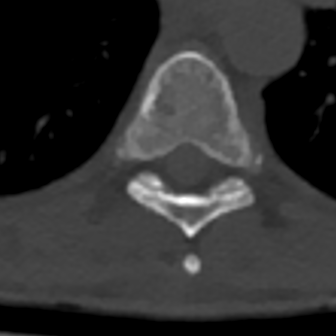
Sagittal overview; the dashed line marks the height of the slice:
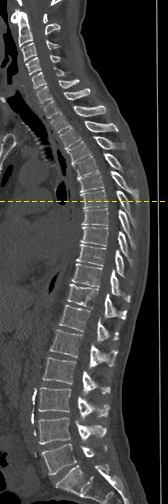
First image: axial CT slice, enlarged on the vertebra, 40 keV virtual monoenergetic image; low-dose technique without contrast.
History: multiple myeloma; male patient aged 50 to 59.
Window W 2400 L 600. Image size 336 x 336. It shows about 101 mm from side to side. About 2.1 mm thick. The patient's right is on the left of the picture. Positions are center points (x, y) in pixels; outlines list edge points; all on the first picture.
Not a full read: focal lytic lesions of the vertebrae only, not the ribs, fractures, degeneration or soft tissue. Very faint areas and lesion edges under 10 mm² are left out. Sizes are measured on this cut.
The slice cuts parts of T6 and T7.
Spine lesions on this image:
7 x 4 mm focal osteolytic lesion, at center (165, 104).
Summary: one focal osteolytic lesion.